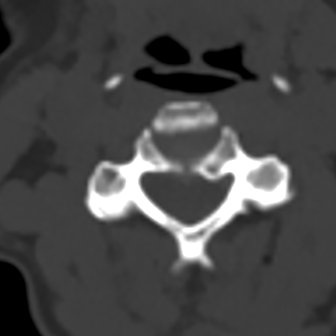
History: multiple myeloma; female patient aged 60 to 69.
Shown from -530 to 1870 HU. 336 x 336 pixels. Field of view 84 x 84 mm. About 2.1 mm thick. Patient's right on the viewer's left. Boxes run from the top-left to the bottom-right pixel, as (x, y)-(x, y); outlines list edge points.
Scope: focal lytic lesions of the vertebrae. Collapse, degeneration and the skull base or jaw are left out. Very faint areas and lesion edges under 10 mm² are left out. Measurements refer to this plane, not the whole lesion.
Transverse CT image centered on the spine, virtual monoenergetic reconstruction at 40 keV; non-contrast, dual-layer spectral CT.
Cervical spine.
The slice cuts parts of C3 and C4.
Recorded lesions:
No lytic lesion was outlined on this cut.